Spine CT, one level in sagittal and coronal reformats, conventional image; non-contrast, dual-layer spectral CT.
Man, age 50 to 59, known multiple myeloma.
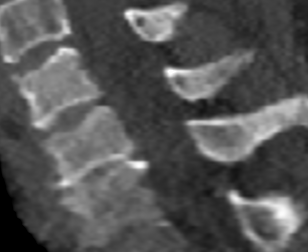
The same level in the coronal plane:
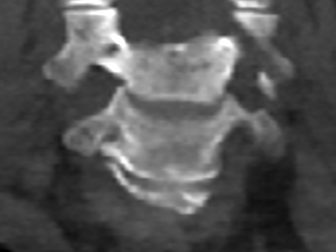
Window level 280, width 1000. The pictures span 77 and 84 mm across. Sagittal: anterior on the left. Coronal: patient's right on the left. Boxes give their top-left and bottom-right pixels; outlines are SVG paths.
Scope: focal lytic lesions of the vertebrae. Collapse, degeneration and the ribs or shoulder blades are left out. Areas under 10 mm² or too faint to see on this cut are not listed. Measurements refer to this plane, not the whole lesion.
Cervical and thoracic spine.
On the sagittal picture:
Lytic lesion, partly visible, at x1=39 y1=0 x2=57 y2=30. Partly visible lytic lesion, at x1=150 y1=226 x2=179 y2=251.
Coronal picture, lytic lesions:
No lytic lesion is recorded on this cut.